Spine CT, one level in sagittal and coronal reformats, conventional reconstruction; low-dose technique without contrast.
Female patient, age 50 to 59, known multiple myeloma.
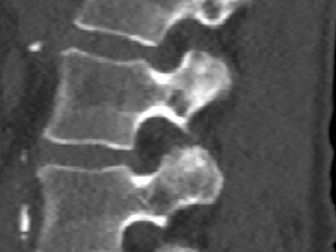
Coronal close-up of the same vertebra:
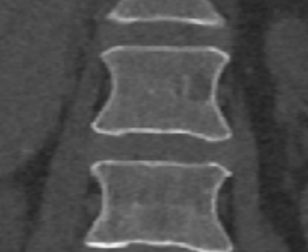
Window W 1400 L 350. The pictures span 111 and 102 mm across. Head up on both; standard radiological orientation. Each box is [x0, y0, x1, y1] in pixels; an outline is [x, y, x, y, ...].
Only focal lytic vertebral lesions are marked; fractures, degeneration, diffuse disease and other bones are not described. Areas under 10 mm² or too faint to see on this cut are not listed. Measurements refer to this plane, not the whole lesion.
Region: lumbar spine.
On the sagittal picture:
| Label | Size on this cut | Position |
|---|---|---|
| focal osteolytic lesion | 1.1 x 0.8 cm, about 70 HU inside | [75, 77, 100, 105] |
| focal osteolytic lesion | 0.5 x 0.4 cm | [154, 192, 168, 203] |
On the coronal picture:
| Label | Size on this cut | Position |
|---|---|---|
| focal osteolytic lesion | 1.0 x 0.7 cm, about 60 HU inside | [191, 72, 211, 100] |
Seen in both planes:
Sagittal [75, 77, 100, 105] matches coronal [191, 72, 211, 100]; AP 8 mm, transverse 7 mm, craniocaudal 9 mm.